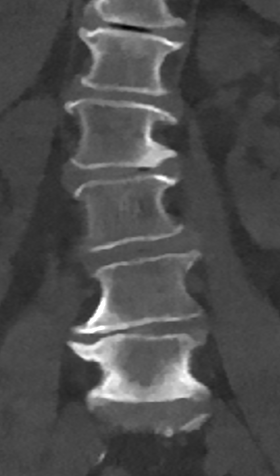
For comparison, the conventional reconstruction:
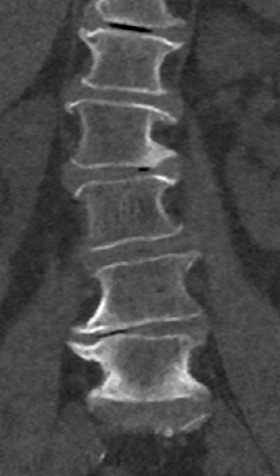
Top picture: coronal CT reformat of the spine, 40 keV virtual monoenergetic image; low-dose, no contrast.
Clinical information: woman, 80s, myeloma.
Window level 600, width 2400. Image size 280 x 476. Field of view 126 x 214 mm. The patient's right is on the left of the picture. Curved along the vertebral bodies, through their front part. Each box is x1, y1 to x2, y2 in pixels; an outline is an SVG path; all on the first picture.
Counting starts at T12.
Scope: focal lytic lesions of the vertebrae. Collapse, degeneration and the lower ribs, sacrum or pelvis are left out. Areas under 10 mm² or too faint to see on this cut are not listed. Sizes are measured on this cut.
Vertebrae in view: T12 to L5.
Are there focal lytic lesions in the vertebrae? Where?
Osteolytic lesion, 9 x 7 mm, at x1=138 y1=198 x2=153 y2=216. 12 x 5 mm osteolytic lesion, at x1=142 y1=262 x2=167 y2=272.
In all, two osteolytic lesions on this image. The largest measures 12 x 5 mm.